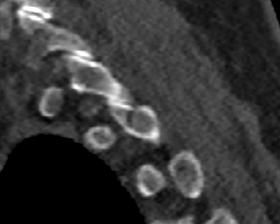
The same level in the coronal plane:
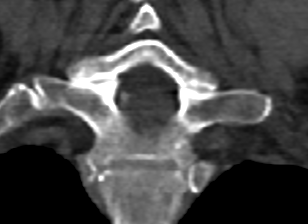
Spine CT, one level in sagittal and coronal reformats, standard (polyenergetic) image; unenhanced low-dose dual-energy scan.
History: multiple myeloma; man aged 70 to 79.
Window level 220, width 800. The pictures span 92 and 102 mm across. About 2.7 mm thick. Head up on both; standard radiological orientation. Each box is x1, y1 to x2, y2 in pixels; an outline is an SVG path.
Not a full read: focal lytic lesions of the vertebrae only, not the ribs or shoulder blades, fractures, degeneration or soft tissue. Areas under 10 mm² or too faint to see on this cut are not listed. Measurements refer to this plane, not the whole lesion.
The pictures show the cervical and thoracic spine.
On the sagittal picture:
0.7 x 0.5 cm focal lytic lesion, at x1=80 y1=69 x2=98 y2=85.
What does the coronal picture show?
0.9 x 0.5 cm focal lytic lesion, at x1=196 y1=100 x2=223 y2=117.
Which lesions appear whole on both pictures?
The lesion at x1=80 y1=69 x2=98 y2=85 (sagittal) is the one at x1=196 y1=100 x2=223 y2=117 (coronal).